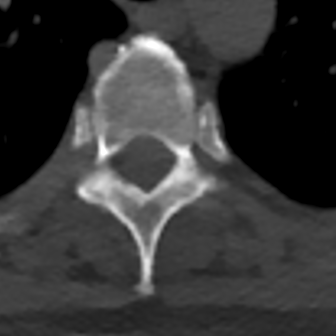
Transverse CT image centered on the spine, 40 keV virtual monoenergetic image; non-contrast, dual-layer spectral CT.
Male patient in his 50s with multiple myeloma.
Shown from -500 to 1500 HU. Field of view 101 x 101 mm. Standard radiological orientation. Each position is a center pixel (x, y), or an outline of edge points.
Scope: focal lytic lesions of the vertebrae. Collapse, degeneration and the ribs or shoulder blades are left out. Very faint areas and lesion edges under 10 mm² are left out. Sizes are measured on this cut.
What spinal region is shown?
Thoracic spine.
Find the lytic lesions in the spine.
No lytic lesion was outlined on this cut.